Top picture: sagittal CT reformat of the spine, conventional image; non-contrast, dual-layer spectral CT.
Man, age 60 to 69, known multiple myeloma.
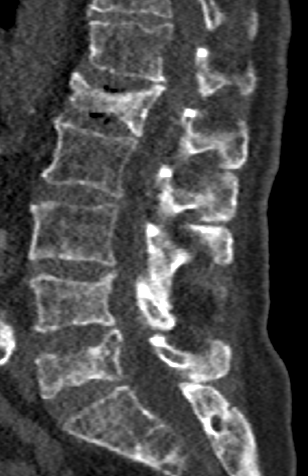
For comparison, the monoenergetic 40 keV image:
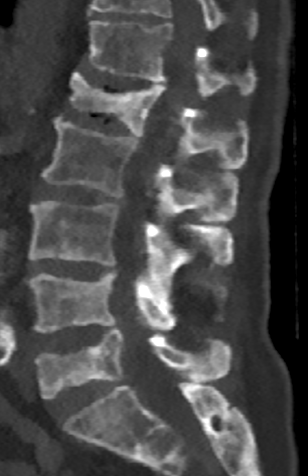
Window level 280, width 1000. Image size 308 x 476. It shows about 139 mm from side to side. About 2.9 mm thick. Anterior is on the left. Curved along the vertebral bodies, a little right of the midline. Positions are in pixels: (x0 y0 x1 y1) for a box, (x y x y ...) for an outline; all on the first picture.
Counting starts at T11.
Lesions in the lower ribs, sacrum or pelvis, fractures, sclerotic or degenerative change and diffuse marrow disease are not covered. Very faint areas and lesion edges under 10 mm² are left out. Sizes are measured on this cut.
Vertebrae in view: T11 to L5.
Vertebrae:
T11: (89 0 257 36); T12: (89 21 255 96); L1: (70 72 248 168); L2: (42 118 237 221); L3: (28 202 233 301); L4: (30 273 175 332); L5: (34 329 231 397)
Findings:
Osteolytic lesion, 3.4 x 1.7 cm, outline (61 205 67 206 71 212 80 209 83 213 86 210 91 210 94 213 103 214 109 218 107 227 104 224 95 223 74 225 71 219 60 216 53 227 57 235 55 243 49 246 39 246 41 226 48 225 54 219 54 215 60 216 56 208); attenuation near 20 HU. Osteolytic lesion, 1.4 x 1.1 cm, seen as 2 separate areas, of which the first was measured, outline (43 280 52 281 55 285 64 283 66 286 65 289 60 288 54 290 55 304 50 301 48 309 41 304 41 296 45 295 47 292 44 290 48 289 47 286 41 282) and (60 299 72 311); attenuation near 80 HU.
In all, two osteolytic lesions on this image. The largest measures 3.4 x 1.7 cm.